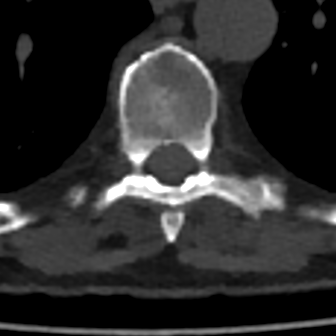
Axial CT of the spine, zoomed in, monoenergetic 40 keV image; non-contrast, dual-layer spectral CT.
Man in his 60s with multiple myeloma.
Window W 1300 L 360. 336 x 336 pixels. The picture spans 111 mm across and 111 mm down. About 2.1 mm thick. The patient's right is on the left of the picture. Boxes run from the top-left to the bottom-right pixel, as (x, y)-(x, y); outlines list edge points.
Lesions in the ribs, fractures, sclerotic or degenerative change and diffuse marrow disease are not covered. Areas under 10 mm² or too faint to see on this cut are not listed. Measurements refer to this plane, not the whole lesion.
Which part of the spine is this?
Region: thoracic spine.
The slice cuts parts of T7 and T8.
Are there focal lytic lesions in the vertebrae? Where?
No lytic lesion is recorded on this cut.